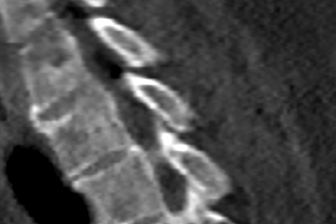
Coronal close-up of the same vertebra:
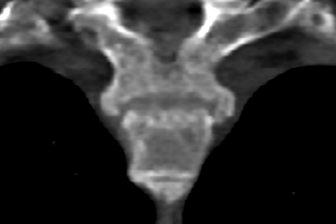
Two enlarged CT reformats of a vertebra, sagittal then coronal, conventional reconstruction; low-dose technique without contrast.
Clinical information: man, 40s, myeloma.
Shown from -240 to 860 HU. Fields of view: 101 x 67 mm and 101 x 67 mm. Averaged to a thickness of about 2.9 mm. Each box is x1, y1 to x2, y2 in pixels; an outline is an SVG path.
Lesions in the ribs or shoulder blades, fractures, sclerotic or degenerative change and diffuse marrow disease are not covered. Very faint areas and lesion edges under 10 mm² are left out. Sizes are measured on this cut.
The pictures show the cervical and thoracic spine.
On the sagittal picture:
0.5 x 0.3 cm focal osteolytic lesion, at x1=53 y1=49 x2=64 y2=66.
0.8 x 0.5 cm focal osteolytic lesion, at x1=60 y1=127 x2=87 y2=144.
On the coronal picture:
0.5 x 0.4 cm focal osteolytic lesion, at x1=180 y1=128 x2=194 y2=143.
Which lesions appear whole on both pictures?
The lesion at x1=60 y1=127 x2=87 y2=144 (sagittal) is the one at x1=180 y1=128 x2=194 y2=143 (coronal): 8 mm front to back, 4 mm side to side, 5 mm tall.